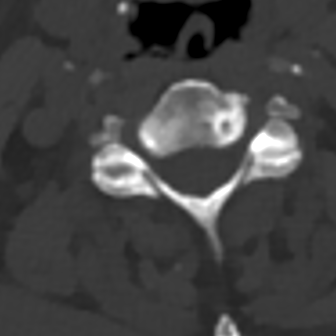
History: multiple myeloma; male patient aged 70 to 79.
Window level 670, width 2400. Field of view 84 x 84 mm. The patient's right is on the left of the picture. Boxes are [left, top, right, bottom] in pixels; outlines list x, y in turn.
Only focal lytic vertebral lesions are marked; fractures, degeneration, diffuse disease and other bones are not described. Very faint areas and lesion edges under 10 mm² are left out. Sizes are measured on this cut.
Transverse CT image centered on the spine, virtual monoenergetic reconstruction at 40 keV; unenhanced low-dose dual-energy scan.
The slice lies in the cervical spine.
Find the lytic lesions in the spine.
No focal lytic lesion is marked on this image.